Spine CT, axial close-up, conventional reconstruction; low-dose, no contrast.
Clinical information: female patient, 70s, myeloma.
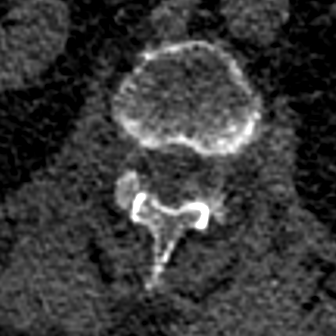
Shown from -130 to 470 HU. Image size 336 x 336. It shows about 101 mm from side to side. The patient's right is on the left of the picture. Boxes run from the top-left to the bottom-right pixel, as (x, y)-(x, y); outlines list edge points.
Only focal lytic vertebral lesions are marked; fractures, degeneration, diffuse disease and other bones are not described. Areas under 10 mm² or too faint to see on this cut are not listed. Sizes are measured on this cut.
The slice lies in the lumbar spine.
Lesions:
No focal lytic lesion is marked on this image.